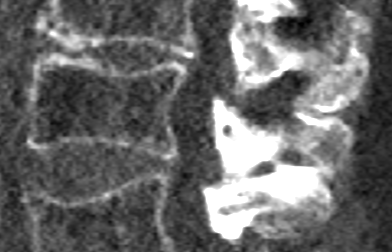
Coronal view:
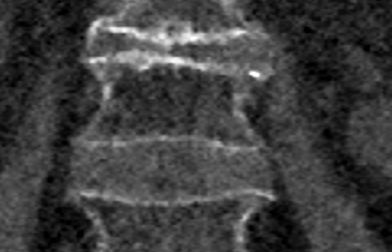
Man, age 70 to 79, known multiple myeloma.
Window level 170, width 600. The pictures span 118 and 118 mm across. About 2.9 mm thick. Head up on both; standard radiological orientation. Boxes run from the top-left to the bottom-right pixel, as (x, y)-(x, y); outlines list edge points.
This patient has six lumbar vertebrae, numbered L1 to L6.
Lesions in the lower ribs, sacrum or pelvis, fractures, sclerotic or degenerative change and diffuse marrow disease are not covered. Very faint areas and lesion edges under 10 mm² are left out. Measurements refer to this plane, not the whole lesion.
Sagittal and coronal CT close-ups of one vertebra, conventional reconstruction; non-contrast, dual-layer spectral CT.
The pictures show the lumbar spine.
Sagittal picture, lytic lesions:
- 27 x 20 mm osteolytic lesion, in 2 parts (size of the first), outline (60, 69) (88, 71) (101, 77) (104, 82) (98, 86) (104, 92) (98, 100) (102, 109) (95, 114) (91, 132) (71, 130) (68, 135) (61, 134) (43, 142) (39, 140) (40, 132) (49, 121) (37, 106) (40, 86) (49, 81) (47, 76) (51, 71) and (122, 77)-(173, 139).
- 9 x 7 mm osteolytic lesion, at (68, 209)-(94, 237).
- Partly shown osteolytic lesion, at (122, 181)-(161, 251).
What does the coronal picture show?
- 41 x 20 mm osteolytic lesion, outline (157, 68) (175, 74) (188, 69) (211, 78) (228, 77) (232, 84) (229, 108) (204, 105) (188, 134) (180, 134) (177, 128) (169, 134) (159, 130) (137, 134) (133, 128) (108, 134) (103, 119) (119, 107) (113, 86) (127, 71) (140, 80).
- Partly shown osteolytic lesion, outline (98, 199) (115, 209) (112, 217) (118, 227) (141, 227) (143, 218) (149, 219) (154, 215) (160, 224) (160, 228) (154, 229) (160, 240) (157, 251) (140, 251) (139, 243) (135, 245) (135, 251) (116, 251) (119, 239) (107, 232) (105, 224) (108, 220) (103, 219) (91, 204).